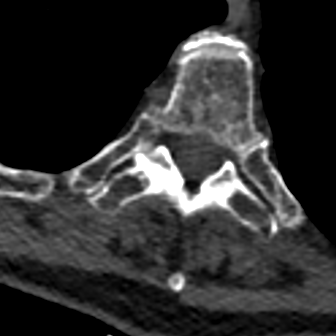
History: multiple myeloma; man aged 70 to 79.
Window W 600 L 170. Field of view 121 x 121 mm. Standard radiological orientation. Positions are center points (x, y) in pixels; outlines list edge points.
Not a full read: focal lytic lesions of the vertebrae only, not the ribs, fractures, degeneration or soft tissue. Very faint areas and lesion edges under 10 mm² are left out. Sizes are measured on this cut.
Axial CT of the spine, zoomed in, standard (polyenergetic) image; unenhanced low-dose dual-energy scan.
Region: thoracic spine.
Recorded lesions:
1.6 x 1.0 cm focal osteolytic lesion, seen as 3 separate areas, of which the first was measured, center (226, 76), center (186, 115) and center (204, 89).
Summary: one focal osteolytic lesion.